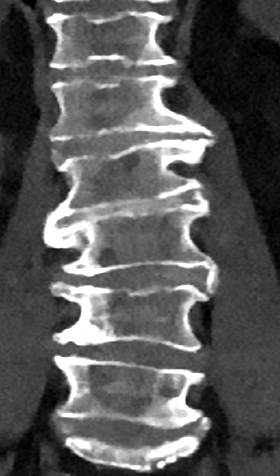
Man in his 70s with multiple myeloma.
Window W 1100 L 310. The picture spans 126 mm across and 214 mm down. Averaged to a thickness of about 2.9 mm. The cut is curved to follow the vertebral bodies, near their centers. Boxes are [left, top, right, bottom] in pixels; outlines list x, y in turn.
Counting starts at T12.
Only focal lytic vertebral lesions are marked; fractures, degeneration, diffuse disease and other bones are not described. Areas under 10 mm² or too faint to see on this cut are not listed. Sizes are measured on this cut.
Coronal reconstruction of a spine CT, virtual monoenergetic reconstruction at 40 keV; non-contrast, dual-layer spectral CT.
Vertebrae in view: T12 to L5.
Levels:
T12: [47, 12, 173, 68]; L1: [51, 76, 205, 139]; L2: [51, 140, 209, 221]; L3: [44, 203, 215, 274]; L4: [51, 283, 206, 351]; L5: [55, 356, 206, 425]
Lesions:
- Osteolytic lesion, 10 mm, at [97, 248, 119, 266].
- Osteolytic lesion, 12 mm, at [159, 379, 182, 397].